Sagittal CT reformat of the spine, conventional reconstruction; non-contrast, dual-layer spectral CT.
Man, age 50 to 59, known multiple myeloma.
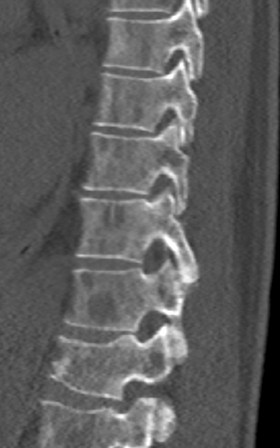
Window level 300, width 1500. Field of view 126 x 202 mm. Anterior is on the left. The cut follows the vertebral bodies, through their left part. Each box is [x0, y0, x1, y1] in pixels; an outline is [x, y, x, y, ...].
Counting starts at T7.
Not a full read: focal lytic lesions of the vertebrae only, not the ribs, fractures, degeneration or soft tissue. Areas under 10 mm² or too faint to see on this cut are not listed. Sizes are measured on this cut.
The image shows T7 to L2.
Spine lesions on this image:
[{"label": "focal lytic lesion", "size": "partly shown", "location": "[158, 0, 170, 5]"},
{"label": "focal lytic lesion", "size": "8 by 3 mm", "location": "[112, 104, 119, 121]"},
{"label": "focal lytic lesion", "size": "7 by 4 mm", "location": "[133, 107, 141, 121]"},
{"label": "focal lytic lesion", "size": "17 by 10 mm", "location": "outline [108, 207, 109, 221, 112, 224, 116, 222, 116, 207, 123, 207, 123, 221, 119, 223, 118, 227, 101, 229, 98, 234, 96, 234, 96, 229, 103, 225, 103, 212]", "density": "mean about 60 HU"},
{"label": "focal lytic lesion", "size": "5 by 2 mm", "location": "[154, 221, 165, 225]"},
{"label": "focal lytic lesion", "size": "7 by 4 mm", "location": "[81, 273, 92, 285]"},
{"label": "focal lytic lesion", "size": "17 by 12 mm", "location": "outline [106, 292, 108, 292, 113, 299, 115, 314, 118, 319, 114, 322, 108, 318, 103, 324, 99, 324, 89, 313, 88, 301, 93, 294]", "density": "mean about 60 HU"},
{"label": "focal lytic lesion", "size": "7 by 5 mm", "location": "[151, 352, 162, 366]"},
{"label": "focal lytic lesion", "size": "partly shown", "location": "outline [92, 414, 94, 415, 94, 419, 92, 421, 92, 440, 90, 442, 90, 447, 64, 447, 63, 442, 58, 442, 56, 439, 57, 426, 65, 426, 67, 421, 73, 418, 76, 429, 81, 430]", "density": "mean about 80 HU"}]